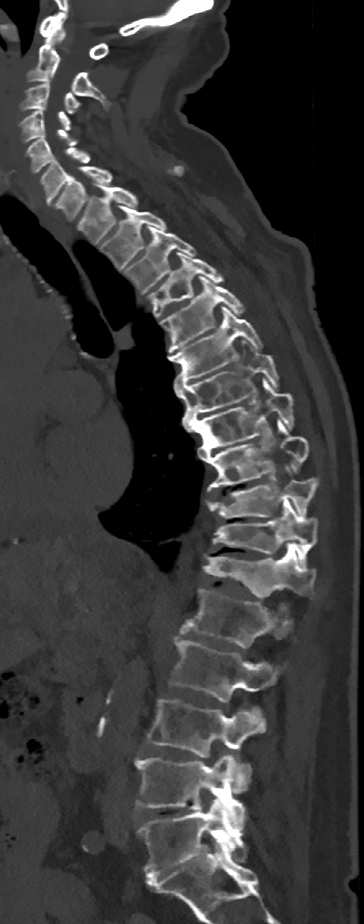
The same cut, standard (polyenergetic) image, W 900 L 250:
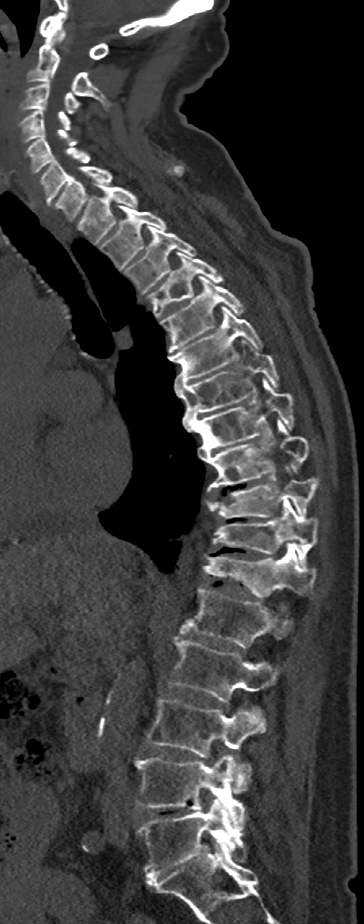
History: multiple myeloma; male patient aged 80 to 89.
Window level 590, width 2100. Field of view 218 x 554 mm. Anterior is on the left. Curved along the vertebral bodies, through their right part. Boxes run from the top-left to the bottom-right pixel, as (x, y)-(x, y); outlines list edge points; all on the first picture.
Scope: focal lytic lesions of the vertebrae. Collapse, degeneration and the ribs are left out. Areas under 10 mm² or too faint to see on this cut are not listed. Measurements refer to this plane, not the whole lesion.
First image: sagittal CT reformat of the spine, virtual monoenergetic reconstruction at 40 keV; non-contrast, dual-layer spectral CT.
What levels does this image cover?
The image shows C1 to L5.
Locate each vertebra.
C1: (40, 13)-(108, 59)
C2: (28, 24)-(108, 106)
C3: (23, 83)-(78, 113)
C4: (20, 110)-(69, 142)
C5: (27, 130)-(76, 172)
C6: (41, 148)-(89, 204)
C7: (55, 167)-(112, 219)
T1: (77, 168)-(182, 244)
T2: (100, 206)-(165, 270)
T3: (124, 227)-(195, 293)
T4: (148, 253)-(221, 316)
T5: (162, 276)-(242, 351)
T6: (170, 308)-(261, 382)
T7: (175, 342)-(278, 419)
T8: (183, 380)-(293, 454)
T9: (199, 422)-(309, 489)
T10: (207, 479)-(317, 517)
T11: (214, 501)-(317, 564)
T12: (204, 544)-(315, 597)
L1: (181, 589)-(292, 647)
L2: (170, 641)-(276, 702)
L3: (148, 699)-(265, 793)
L4: (136, 755)-(245, 834)
L5: (138, 799)-(245, 876)
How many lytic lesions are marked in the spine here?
16 osteolytic lesions.
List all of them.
- Osteolytic lesion, 4 mm, at (157, 292)-(162, 298).
- Osteolytic lesion, 13 mm, at (170, 280)-(186, 297).
- Osteolytic lesion, 9 mm, at (186, 393)-(195, 405).
- Osteolytic lesion, 14 mm, seen as 2 separate areas, of which the first was measured, (198, 384)-(216, 405) and (215, 395)-(225, 402).
- Osteolytic lesion, 7 mm, at (232, 386)-(242, 397).
- Osteolytic lesion, 8 mm, at (212, 423)-(221, 434).
- Osteolytic lesion, 14 mm, at (225, 414)-(240, 434).
- Osteolytic lesion, 9 mm, at (225, 468)-(239, 480).
- Osteolytic lesion, 7 mm, at (223, 499)-(234, 504).
- Osteolytic lesion, 27 mm, outline (244, 527) (270, 527) (273, 531) (273, 535) (270, 535) (264, 530) (260, 529) (255, 534) (244, 536) (243, 537) (245, 540) (240, 540) (238, 538) (229, 538) (230, 533) (240, 532) (241, 528).
- Osteolytic lesion, 7 mm, at (221, 563)-(230, 571).
- Osteolytic lesion, 21 mm, outline (233, 607) (243, 608) (248, 614) (244, 617) (234, 620) (228, 628) (229, 634) (223, 636) (221, 634) (221, 629) (225, 625) (225, 619) (231, 612).
- Osteolytic lesion, 9 mm, at (226, 666)-(235, 680).
- Osteolytic lesion, 8 mm, at (152, 728)-(161, 740).
- Osteolytic lesion, 16 mm, at (166, 708)-(185, 732).
- Osteolytic lesion, 8 mm, at (168, 836)-(175, 847).